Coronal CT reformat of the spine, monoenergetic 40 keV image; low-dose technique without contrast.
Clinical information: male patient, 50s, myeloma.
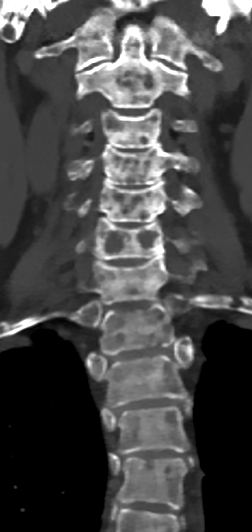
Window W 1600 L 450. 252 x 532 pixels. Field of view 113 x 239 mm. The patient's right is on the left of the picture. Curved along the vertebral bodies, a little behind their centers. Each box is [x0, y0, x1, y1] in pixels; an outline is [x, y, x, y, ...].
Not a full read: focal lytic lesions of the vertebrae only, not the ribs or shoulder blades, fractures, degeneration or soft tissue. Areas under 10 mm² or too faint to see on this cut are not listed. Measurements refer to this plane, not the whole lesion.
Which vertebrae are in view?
Vertebrae in view: C1 to T5.
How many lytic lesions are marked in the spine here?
Six focal lytic lesions.
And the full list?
- 7 by 4 mm focal lytic lesion, in 2 parts (size of the first), [144, 75, 152, 89] and [122, 80, 134, 90].
- 5 by 3 mm focal lytic lesion, at [107, 121, 117, 127].
- 10 by 8 mm focal lytic lesion, in 2 parts (size of the first), outline [109, 232, 116, 232, 121, 235, 123, 246, 119, 251, 105, 251, 105, 241] and [138, 231, 156, 247].
- 15 by 6 mm focal lytic lesion, at [164, 362, 180, 392].
- 11 by 6 mm focal lytic lesion, at [118, 430, 140, 448].
- 7 by 5 mm focal lytic lesion, at [166, 412, 176, 425].